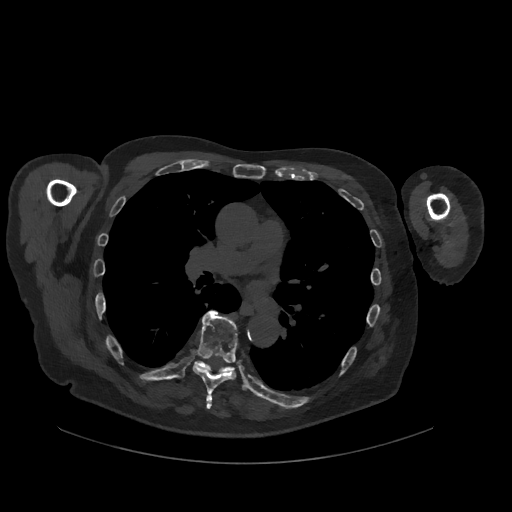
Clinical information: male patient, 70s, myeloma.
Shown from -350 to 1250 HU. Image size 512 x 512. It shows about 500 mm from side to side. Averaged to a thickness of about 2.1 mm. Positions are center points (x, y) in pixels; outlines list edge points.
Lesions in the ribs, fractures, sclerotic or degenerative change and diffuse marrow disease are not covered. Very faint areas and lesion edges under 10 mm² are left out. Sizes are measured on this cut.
Axial CT slice of the trunk, virtual monoenergetic reconstruction at 40 keV; unenhanced low-dose dual-energy scan.
Region: thoracic spine.
Recorded lesions:
Lytic lesion, 17 mm, in 3 parts (size of the first), center (209, 334), center (217, 326) and center (230, 336). 6 mm lytic lesion, at center (215, 343). 12 mm lytic lesion, at center (225, 347).
Summary: three lytic lesions. Largest: 17 mm.